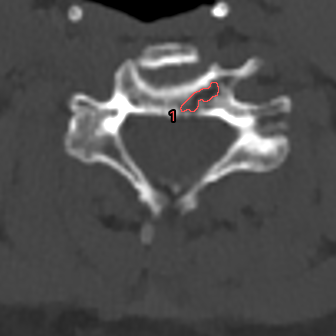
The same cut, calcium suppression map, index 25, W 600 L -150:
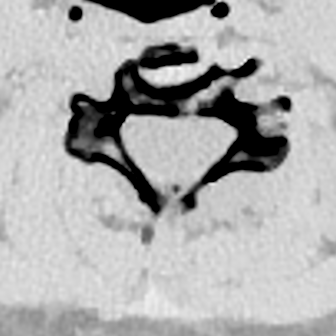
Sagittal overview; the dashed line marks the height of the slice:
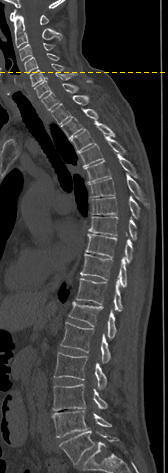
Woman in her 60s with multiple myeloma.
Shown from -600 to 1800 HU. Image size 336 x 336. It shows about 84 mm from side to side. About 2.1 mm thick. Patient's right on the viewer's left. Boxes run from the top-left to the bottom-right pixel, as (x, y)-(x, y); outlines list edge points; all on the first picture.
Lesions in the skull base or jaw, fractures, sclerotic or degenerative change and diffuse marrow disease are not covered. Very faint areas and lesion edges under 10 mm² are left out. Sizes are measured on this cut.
Top picture: axial CT of the spine, zoomed in, 40 keV virtual monoenergetic image; non-contrast, dual-layer spectral CT.
Levels in the slice: C4 and C5.
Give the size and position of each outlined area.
1. 11 mm osteolytic lesion, outline (212, 83) (216, 84) (216, 94) (206, 100) (198, 99) (193, 110) (182, 110) (182, 106) (195, 93) (208, 89).